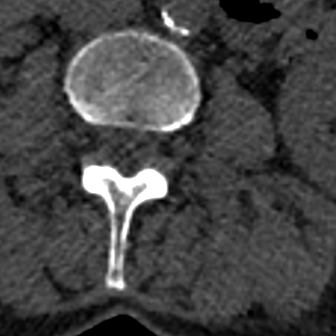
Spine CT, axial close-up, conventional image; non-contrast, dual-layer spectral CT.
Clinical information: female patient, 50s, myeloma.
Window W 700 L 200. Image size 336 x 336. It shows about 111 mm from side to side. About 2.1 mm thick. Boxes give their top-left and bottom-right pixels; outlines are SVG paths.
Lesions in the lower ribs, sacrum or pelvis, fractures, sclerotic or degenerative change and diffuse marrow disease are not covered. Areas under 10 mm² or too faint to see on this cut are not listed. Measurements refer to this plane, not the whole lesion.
The slice lies in the lumbar spine.
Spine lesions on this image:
No lytic lesion was outlined on this cut.